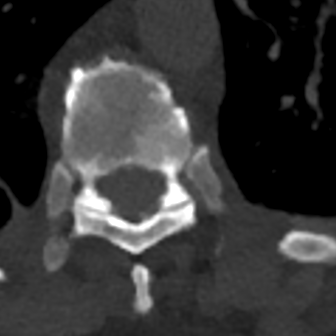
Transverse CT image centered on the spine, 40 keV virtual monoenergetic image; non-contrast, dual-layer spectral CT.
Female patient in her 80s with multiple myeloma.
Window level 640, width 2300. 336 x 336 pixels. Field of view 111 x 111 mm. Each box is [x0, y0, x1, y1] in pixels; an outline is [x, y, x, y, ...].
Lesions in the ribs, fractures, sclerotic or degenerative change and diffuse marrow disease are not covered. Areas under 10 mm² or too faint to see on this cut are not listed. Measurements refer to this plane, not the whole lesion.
Thoracic spine.
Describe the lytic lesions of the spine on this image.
No focal lytic lesion is marked on this image.